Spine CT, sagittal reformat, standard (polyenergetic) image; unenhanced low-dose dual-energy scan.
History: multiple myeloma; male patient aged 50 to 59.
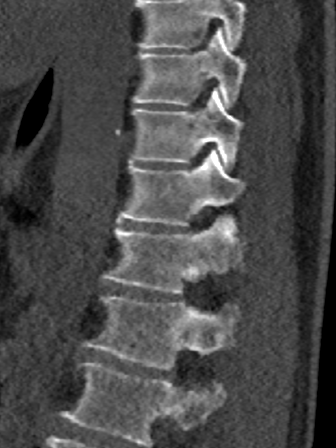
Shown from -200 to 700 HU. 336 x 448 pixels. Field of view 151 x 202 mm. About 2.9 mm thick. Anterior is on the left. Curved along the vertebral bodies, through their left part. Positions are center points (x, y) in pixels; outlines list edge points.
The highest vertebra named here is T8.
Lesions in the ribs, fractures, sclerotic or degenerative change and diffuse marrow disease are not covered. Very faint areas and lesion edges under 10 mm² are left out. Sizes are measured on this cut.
The image shows T8 to L3.
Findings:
Lytic lesion, 8 x 5 mm, at center (223, 126). 6 x 4 mm lytic lesion, at center (219, 188).
Summary: two lytic lesions.